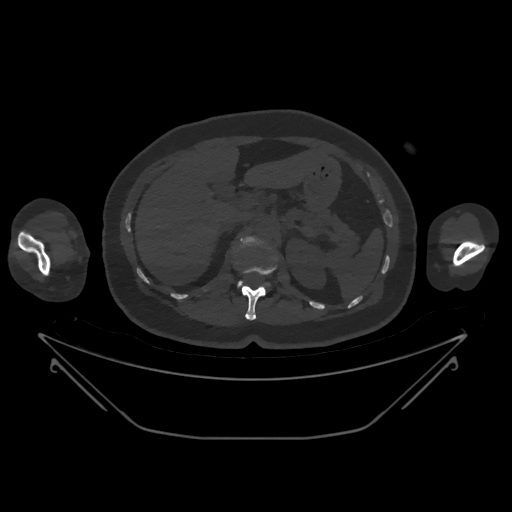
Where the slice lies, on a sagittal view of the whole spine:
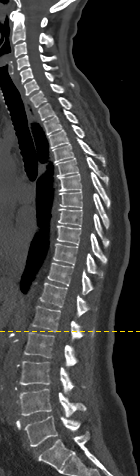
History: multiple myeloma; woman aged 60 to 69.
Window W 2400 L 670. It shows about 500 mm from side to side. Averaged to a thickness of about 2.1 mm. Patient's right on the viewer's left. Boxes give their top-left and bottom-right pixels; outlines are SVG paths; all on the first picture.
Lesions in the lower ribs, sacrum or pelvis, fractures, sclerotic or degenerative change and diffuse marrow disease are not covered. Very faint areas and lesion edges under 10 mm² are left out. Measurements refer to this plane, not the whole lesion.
Top picture: CT, axial slice, full field of view, monoenergetic 40 keV image; unenhanced low-dose dual-energy scan.
The slice cuts parts of L1 and L2.
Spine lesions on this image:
No lytic lesion was outlined on this cut.